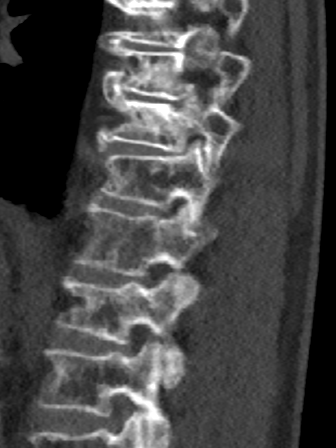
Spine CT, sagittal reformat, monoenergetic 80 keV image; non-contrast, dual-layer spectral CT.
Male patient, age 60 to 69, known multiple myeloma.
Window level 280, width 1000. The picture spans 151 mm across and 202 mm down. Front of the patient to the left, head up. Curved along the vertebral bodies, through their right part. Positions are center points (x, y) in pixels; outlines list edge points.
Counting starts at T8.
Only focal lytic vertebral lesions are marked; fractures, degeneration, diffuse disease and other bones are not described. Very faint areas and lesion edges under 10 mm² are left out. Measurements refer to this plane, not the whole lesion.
Vertebrae in view: T8 to L3.
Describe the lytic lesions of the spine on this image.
| Finding | Size | Location |
|---|---|---|
| focal lytic lesion | 5 by 4 mm | center (164, 139) |
| focal lytic lesion | 6 by 6 mm | center (220, 127) |
| focal lytic lesion | 33 by 16 mm | seen as 2 separate areas, of which the first was measured, outline (138, 162) (146, 162) (148, 171) (151, 174) (155, 174) (164, 168) (168, 177) (172, 177) (179, 172) (190, 172) (197, 179) (199, 185) (190, 186) (186, 183) (175, 183) (171, 187) (153, 185) (154, 191) (163, 195) (164, 199) (145, 196) (136, 185) (132, 192) (127, 192) (127, 187) (131, 185) (131, 181) (138, 175) (136, 172) and center (124, 165) |
| focal lytic lesion | 25 by 21 mm | outline (122, 222) (128, 222) (129, 224) (125, 229) (121, 225) (117, 227) (117, 231) (122, 237) (114, 240) (112, 244) (120, 245) (129, 241) (131, 234) (139, 228) (152, 231) (150, 235) (152, 245) (141, 249) (145, 255) (141, 257) (141, 263) (136, 268) (120, 268) (116, 248) (107, 248) (101, 253) (99, 246) (101, 241) (106, 239) (110, 233) (116, 231) (112, 225) |
| focal lytic lesion | 16 by 13 mm | outline (106, 297) (111, 301) (123, 305) (122, 310) (115, 318) (117, 327) (114, 330) (110, 330) (109, 322) (107, 320) (105, 320) (104, 323) (92, 322) (92, 315) (105, 303) |
| focal lytic lesion | 25 by 16 mm | outline (94, 365) (98, 366) (98, 373) (101, 376) (105, 373) (105, 366) (108, 365) (110, 368) (115, 369) (124, 379) (120, 383) (112, 385) (107, 384) (103, 380) (97, 382) (95, 385) (95, 403) (90, 405) (83, 403) (80, 396) (73, 397) (73, 381) (80, 380) (86, 367) (92, 367) |
| focal lytic lesion | partly visible | outline (43, 439) (52, 443) (58, 440) (80, 441) (88, 439) (91, 441) (87, 445) (89, 447) (98, 440) (101, 440) (104, 447) (81, 447) (78, 444) (75, 447) (40, 447) |